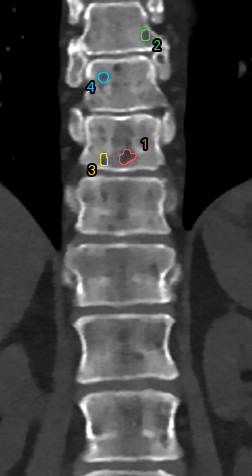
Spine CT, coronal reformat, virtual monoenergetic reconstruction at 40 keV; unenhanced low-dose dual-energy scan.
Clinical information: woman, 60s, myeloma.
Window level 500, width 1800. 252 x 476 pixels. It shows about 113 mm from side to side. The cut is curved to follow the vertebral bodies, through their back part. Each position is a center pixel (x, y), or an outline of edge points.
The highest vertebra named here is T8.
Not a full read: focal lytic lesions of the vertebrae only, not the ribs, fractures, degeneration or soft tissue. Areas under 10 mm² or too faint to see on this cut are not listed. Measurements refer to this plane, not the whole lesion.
The image shows T8 to L3.
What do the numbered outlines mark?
1. Lytic lesion, 8 x 5 mm, at center (127, 156).
2. 5 x 3 mm lytic lesion, at center (145, 34).
3. Lytic lesion, 5 x 2 mm, at center (103, 159).
4. Lytic lesion, 4 x 4 mm, at center (103, 77).